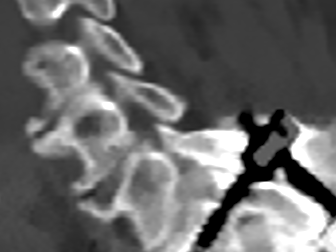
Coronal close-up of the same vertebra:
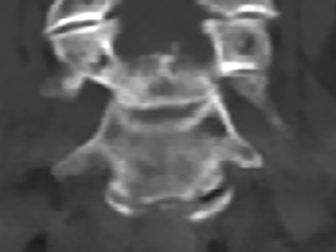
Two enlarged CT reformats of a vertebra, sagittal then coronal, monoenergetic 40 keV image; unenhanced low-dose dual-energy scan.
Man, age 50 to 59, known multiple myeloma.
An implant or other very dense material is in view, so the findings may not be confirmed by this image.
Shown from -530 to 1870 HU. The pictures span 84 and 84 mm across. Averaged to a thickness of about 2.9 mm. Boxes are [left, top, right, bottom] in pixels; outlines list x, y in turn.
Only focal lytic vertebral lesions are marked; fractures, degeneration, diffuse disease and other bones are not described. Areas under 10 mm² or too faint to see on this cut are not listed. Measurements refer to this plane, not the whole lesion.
The pictures show the cervical and thoracic spine.
Centered on C6. Also in view: C4, C5, C7, T1 and T2.
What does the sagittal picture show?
Focal osteolytic lesion, 7 mm, at [77, 117, 99, 137]. Focal osteolytic lesion, 6 mm, at [132, 172, 154, 190].
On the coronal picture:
8 mm focal osteolytic lesion, at [195, 117, 225, 137].
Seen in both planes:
The lesion at [77, 117, 99, 137] (sagittal) is the one at [195, 117, 225, 137] (coronal): 6 mm front to back, 8 mm side to side, 5 mm tall.